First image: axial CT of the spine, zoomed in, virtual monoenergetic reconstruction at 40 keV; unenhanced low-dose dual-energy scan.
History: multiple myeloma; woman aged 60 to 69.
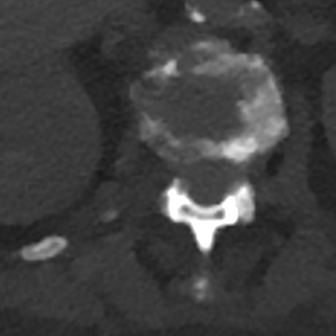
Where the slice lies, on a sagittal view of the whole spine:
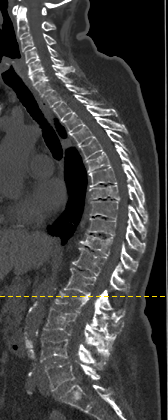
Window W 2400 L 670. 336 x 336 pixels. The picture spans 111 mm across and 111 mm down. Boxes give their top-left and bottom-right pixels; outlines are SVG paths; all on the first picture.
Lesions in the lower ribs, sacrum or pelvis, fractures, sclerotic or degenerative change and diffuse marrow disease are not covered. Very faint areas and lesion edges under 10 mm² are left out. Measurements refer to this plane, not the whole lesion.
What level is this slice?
The slice cuts parts of L1 and L2.
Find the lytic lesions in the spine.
No focal lytic lesion is marked on this image.